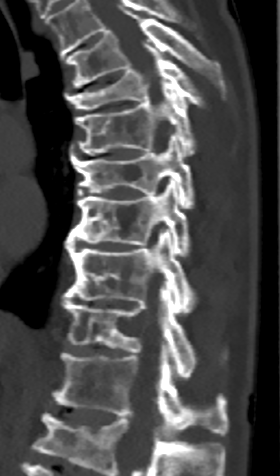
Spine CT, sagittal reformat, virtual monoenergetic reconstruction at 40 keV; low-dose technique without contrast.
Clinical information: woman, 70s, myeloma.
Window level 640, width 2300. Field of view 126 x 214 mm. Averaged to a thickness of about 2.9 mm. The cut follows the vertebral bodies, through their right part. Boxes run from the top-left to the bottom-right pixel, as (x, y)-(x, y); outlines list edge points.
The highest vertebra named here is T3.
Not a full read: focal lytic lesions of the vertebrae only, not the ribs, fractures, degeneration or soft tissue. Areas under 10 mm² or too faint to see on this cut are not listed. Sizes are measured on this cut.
Vertebrae in view: T3 to L2.
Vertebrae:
T3: (28, 0)-(59, 16); T4: (45, 0)-(178, 55); T5: (67, 11)-(222, 86); T6: (67, 46)-(202, 109); T7: (77, 86)-(194, 154); T8: (71, 136)-(194, 208); T9: (67, 181)-(189, 254); T10: (65, 232)-(193, 312); T11: (65, 288)-(194, 377); T12: (54, 354)-(226, 433); L1: (32, 413)-(224, 475); L2: (23, 464)-(139, 475)
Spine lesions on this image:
Partly visible lytic lesion, at (41, 0)-(46, 8). 10 mm lytic lesion, at (67, 13)-(76, 34). Lytic lesion, 10 mm, at (87, 52)-(105, 73). Lytic lesion, 14 mm, outline (124, 116) (128, 116) (131, 120) (135, 121) (137, 127) (133, 134) (137, 139) (134, 139) (132, 135) (128, 133) (124, 123) (120, 126) (120, 131) (114, 131) (112, 129) (114, 118). Lytic lesion, 11 mm, at (117, 164)-(141, 181). 16 mm lytic lesion, seen as 2 separate areas, of which the first was measured, (117, 204)-(137, 238) and (104, 213)-(111, 220). 16 mm lytic lesion, seen as 3 separate areas, of which the first was measured, (119, 258)-(133, 293), (86, 257)-(107, 273) and (106, 278)-(116, 289). 13 mm lytic lesion, seen as 2 separate areas, of which the first was measured, (75, 313)-(89, 340) and (93, 323)-(101, 333). Lytic lesion, 16 mm, at (78, 364)-(96, 399). Lytic lesion, 8 mm, at (95, 389)-(111, 400). Lytic lesion, 8 mm, at (62, 432)-(74, 444).
Total: eleven lytic lesions.